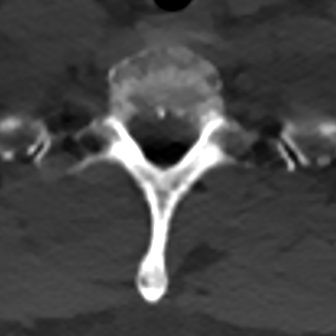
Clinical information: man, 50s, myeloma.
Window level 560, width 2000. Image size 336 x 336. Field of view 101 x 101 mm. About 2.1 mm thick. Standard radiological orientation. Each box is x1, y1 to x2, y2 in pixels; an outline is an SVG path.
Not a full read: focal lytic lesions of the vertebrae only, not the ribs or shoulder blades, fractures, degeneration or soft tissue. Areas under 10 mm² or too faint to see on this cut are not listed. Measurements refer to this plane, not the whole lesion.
Transverse CT image centered on the spine, virtual monoenergetic reconstruction at 40 keV; non-contrast, dual-layer spectral CT.
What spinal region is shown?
Region: cervical and thoracic spine.
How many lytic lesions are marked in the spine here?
One focal osteolytic lesion.
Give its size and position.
8 by 5 mm focal osteolytic lesion, at x1=132 y1=51 x2=153 y2=72.